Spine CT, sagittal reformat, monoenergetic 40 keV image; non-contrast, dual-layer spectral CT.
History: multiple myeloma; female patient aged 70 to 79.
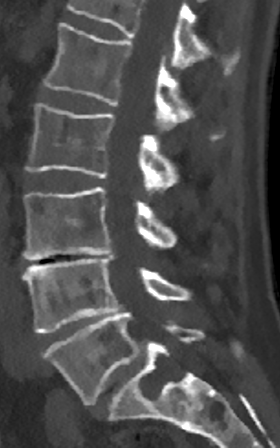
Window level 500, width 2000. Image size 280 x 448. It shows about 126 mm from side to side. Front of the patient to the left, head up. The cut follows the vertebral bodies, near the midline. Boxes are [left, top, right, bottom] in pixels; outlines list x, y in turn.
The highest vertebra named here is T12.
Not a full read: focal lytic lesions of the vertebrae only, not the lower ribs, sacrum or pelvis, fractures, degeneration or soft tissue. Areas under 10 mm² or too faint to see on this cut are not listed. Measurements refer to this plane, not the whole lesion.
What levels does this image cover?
Levels shown: T12 to L5.
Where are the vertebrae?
T12: [67, 0, 236, 72]; L1: [45, 24, 190, 128]; L2: [26, 104, 176, 189]; L3: [25, 188, 175, 258]; L4: [23, 260, 188, 331]; L5: [45, 313, 201, 404]
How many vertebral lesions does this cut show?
Five lytic lesions.
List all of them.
Lytic lesion, 9 mm, at [61, 122, 67, 141].
Lytic lesion, 6 mm, at [32, 203, 44, 213].
Lytic lesion, 21 mm, at [79, 194, 100, 238].
Lytic lesion, 5 mm, at [81, 277, 91, 286].
Lytic lesion, 10 mm, at [99, 324, 119, 344].